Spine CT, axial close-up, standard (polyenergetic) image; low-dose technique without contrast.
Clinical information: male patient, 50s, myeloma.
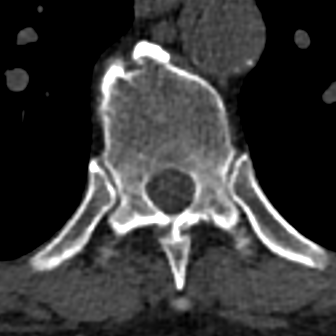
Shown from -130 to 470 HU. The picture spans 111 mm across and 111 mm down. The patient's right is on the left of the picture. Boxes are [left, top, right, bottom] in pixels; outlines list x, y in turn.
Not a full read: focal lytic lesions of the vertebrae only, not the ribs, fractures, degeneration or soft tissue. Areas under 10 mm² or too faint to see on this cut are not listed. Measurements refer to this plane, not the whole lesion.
The slice lies in the thoracic spine.
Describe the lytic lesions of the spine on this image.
[{"label": "focal lytic lesion", "size": "0.5 x 0.5 cm", "location": "[161, 78, 176, 92]"}]